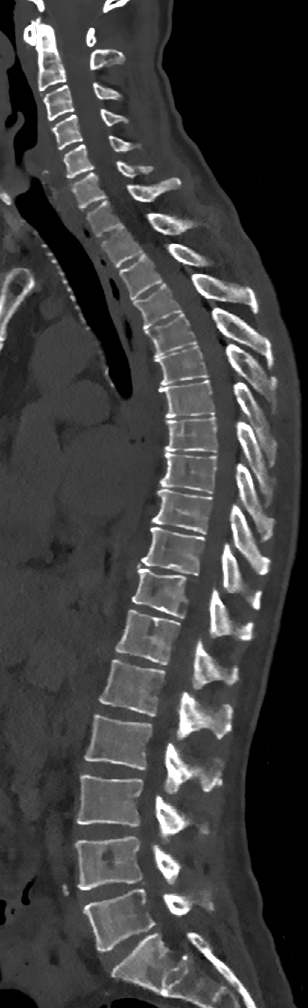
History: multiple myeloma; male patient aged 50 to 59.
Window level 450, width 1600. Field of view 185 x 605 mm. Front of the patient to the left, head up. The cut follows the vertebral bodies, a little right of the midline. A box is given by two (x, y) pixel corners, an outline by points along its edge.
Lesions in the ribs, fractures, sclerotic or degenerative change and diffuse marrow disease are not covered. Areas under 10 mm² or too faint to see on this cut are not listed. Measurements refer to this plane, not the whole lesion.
Sagittal CT reformat of the spine, 40 keV virtual monoenergetic image; low-dose technique without contrast.
Levels shown: C1 to L5.
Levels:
C1: (25, 21)-(95, 46)
C2: (36, 26)-(124, 91)
C3: (44, 83)-(121, 120)
C4: (52, 108)-(127, 149)
C5: (63, 136)-(129, 177)
C6: (72, 162)-(151, 208)
C7: (87, 178)-(180, 236)
T1: (101, 213)-(188, 266)
T2: (119, 243)-(205, 299)
T3: (133, 274)-(256, 327)
T4: (146, 308)-(272, 365)
T5: (156, 344)-(275, 390)
T6: (160, 381)-(273, 457)
T7: (165, 417)-(269, 493)
T8: (160, 454)-(272, 539)
T9: (153, 489)-(269, 573)
T10: (142, 527)-(259, 608)
T11: (131, 569)-(252, 639)
T12: (116, 610)-(237, 688)
L1: (99, 659)-(232, 738)
L2: (84, 715)-(221, 791)
L3: (77, 776)-(204, 835)
L4: (75, 837)-(179, 889)
L5: (84, 890)-(212, 950)
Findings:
[{"label": "osteolytic lesion", "size": "7 x 3 mm", "location": "(150, 327)-(156, 336)"},
{"label": "osteolytic lesion", "size": "7 x 5 mm", "location": "(184, 424)-(191, 434)"},
{"label": "osteolytic lesion", "size": "9 x 3 mm", "location": "(185, 462)-(189, 476)"},
{"label": "osteolytic lesion", "size": "9 x 2 mm", "location": "(165, 538)-(169, 552)"},
{"label": "osteolytic lesion", "size": "10 x 8 mm", "location": "(148, 582)-(162, 595)"},
{"label": "osteolytic lesion", "size": "8 x 5 mm", "location": "(147, 622)-(155, 634)"},
{"label": "osteolytic lesion", "size": "11 x 7 mm", "location": "(102, 849)-(113, 866)"},
{"label": "osteolytic lesion", "size": "20 x 8 mm", "location": "(134, 896)-(147, 928)"}]